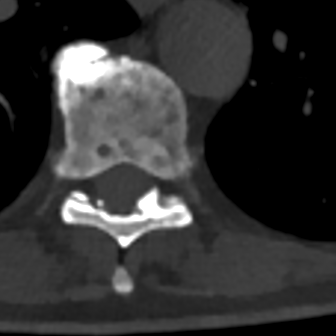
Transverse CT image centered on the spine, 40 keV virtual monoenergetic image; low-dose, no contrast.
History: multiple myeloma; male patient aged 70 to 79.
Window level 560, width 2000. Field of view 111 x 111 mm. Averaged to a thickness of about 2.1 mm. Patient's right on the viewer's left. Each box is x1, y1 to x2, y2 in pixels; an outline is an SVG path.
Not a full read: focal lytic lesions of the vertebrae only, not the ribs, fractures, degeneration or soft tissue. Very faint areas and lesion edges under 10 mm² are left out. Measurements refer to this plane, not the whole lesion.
Thoracic spine.
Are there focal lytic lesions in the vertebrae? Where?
- 5 x 3 mm lytic lesion, at x1=90 y1=88 x2=102 y2=100.
- 5 x 4 mm lytic lesion, at x1=98 y1=144 x2=111 y2=155.